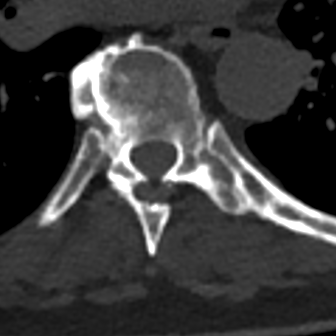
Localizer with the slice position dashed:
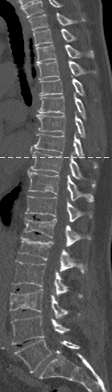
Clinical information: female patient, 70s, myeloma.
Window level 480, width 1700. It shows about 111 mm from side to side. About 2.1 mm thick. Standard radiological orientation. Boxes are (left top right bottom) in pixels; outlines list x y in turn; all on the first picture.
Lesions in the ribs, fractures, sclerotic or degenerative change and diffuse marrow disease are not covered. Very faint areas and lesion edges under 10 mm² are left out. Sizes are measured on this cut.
First image: transverse CT image centered on the spine, virtual monoenergetic reconstruction at 40 keV; low-dose technique without contrast.
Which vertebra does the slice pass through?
Levels in the slice: T8 and T9.
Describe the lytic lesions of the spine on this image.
- Lytic lesion, 18 x 7 mm, at (112 50 165 72).